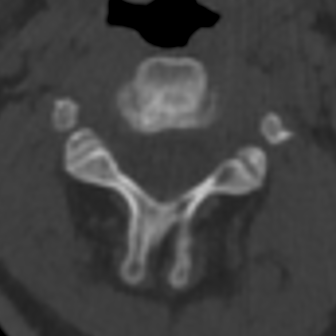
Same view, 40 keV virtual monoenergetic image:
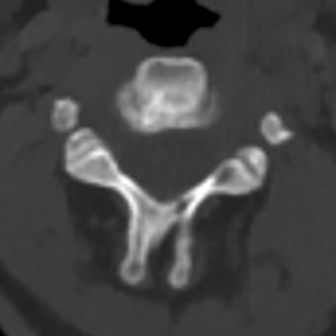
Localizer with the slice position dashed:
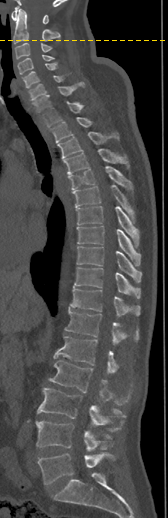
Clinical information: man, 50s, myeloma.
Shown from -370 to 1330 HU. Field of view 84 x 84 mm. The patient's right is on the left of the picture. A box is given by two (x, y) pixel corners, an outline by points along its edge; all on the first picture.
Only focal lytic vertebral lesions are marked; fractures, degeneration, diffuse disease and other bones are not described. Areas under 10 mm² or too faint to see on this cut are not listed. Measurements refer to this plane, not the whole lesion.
Top picture: spine CT, axial close-up, conventional reconstruction; unenhanced low-dose dual-energy scan.
Levels in the slice: C2 and C3.
The vertebra's cross-section is at (51, 58)-(288, 287).
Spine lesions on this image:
No lytic lesion is recorded on this cut.